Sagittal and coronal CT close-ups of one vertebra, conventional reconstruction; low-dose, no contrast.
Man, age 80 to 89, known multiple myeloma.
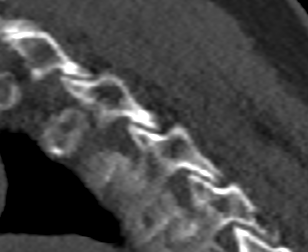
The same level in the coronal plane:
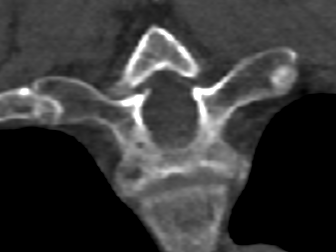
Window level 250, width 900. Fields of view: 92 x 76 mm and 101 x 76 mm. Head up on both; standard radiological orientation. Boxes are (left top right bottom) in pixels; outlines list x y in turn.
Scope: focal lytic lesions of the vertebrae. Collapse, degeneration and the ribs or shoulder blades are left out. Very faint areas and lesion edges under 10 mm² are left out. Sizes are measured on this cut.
Region: cervical and thoracic spine.
Centered on T2. Neighbors in view: C7, T1, T3, T4 and T5.
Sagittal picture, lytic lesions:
[{"label": "focal osteolytic lesion", "size": "8 x 5 mm", "location": "(97 86 121 103)"}]
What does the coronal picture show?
[{"label": "focal osteolytic lesion", "size": "5 x 4 mm", "location": "(126 167 141 179)"}]